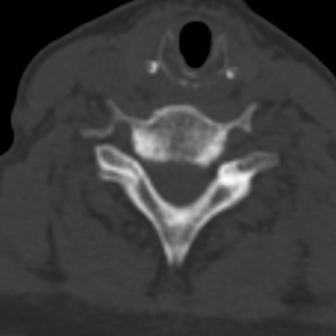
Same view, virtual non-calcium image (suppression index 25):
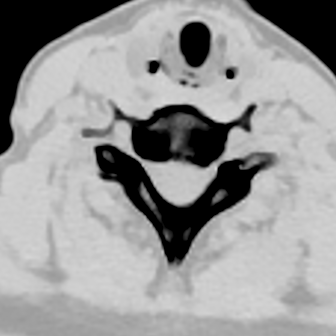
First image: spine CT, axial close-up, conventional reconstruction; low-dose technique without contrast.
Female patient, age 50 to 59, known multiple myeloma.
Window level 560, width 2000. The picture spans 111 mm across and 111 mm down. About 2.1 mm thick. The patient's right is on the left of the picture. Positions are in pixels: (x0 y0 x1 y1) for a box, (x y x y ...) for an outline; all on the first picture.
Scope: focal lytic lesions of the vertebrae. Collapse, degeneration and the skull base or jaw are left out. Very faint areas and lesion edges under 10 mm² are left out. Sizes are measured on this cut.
Cervical spine.
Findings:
No lytic lesion was outlined on this cut.